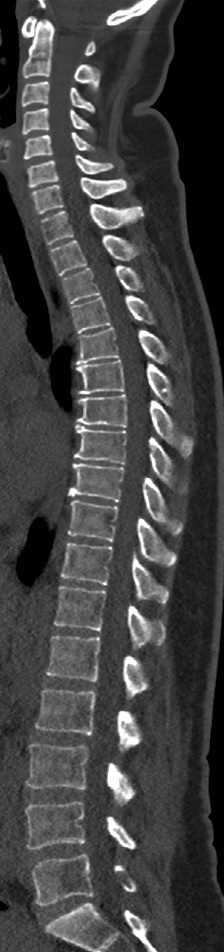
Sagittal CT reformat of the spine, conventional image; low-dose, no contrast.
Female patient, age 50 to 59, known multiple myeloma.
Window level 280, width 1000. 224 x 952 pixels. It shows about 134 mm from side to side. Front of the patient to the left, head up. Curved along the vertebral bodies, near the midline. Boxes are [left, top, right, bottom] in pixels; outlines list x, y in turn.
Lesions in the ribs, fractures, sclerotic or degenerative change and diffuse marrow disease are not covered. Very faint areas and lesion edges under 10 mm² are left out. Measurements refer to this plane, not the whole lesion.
Vertebrae in view: C1 to L5.
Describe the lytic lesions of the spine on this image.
Focal lytic lesion, 7 x 3 mm, at [33, 58, 42, 63]. Focal lytic lesion, 6 x 4 mm, at [46, 232, 53, 239]. 4 x 3 mm focal lytic lesion, at [125, 277, 130, 282]. 6 x 3 mm focal lytic lesion, at [141, 308, 147, 317]. Focal lytic lesion, 8 x 3 mm, at [89, 370, 94, 382]. 9 x 5 mm focal lytic lesion, at [88, 403, 95, 417]. Focal lytic lesion, 10 x 4 mm, at [69, 550, 76, 566]. 12 x 9 mm focal lytic lesion, at [74, 708, 89, 727]. Focal lytic lesion, 20 x 11 mm, outline [65, 873, 67, 873, 71, 877, 75, 877, 78, 875, 83, 877, 88, 883, 90, 888, 89, 891, 67, 891, 62, 885, 61, 879, 61, 876].
In all, nine focal lytic lesions on this image. The largest measures 20 x 11 mm.